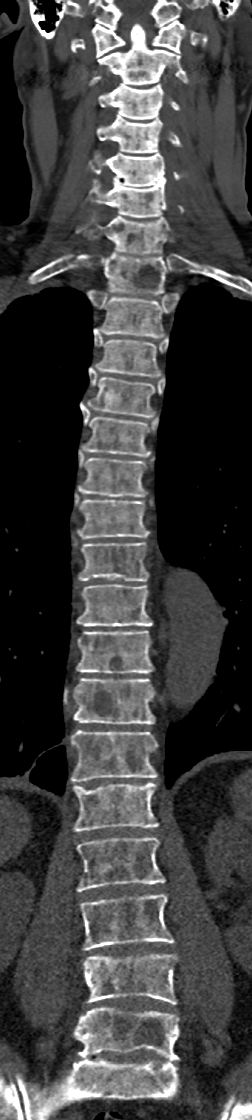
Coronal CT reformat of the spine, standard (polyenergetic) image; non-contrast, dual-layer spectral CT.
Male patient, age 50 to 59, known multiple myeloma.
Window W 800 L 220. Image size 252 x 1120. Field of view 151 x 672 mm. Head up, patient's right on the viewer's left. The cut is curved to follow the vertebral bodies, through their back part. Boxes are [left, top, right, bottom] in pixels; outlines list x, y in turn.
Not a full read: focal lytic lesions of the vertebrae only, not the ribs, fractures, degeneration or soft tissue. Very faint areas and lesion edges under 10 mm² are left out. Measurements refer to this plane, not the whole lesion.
Vertebrae in view: C1 to L5.
Vertebrae:
C1: [71, 21, 207, 57]; C2: [90, 26, 187, 84]; C3: [98, 83, 180, 119]; C4: [96, 115, 180, 152]; C5: [89, 153, 180, 186]; C6: [86, 180, 183, 217]; C7: [76, 216, 173, 253]; T1: [104, 253, 166, 295]; T2: [102, 297, 163, 337]; T3: [96, 340, 160, 376]; T4: [88, 377, 153, 417]; T5: [84, 417, 149, 456]; T6: [79, 458, 146, 495]; T7: [78, 500, 148, 538]; T8: [79, 542, 149, 581]; T9: [77, 585, 152, 624]; T10: [76, 631, 153, 672]; T11: [73, 678, 155, 724]; T12: [70, 731, 157, 781]; L1: [73, 784, 158, 831]; L2: [77, 838, 164, 890]; L3: [81, 895, 173, 949]; L4: [84, 955, 177, 1004]; L5: [73, 1007, 178, 1060]
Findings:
0.5 x 0.3 cm lytic lesion, at [93, 163, 100, 168].
0.5 x 0.4 cm lytic lesion, at [145, 193, 152, 200].
0.7 x 0.4 cm lytic lesion, at [115, 224, 124, 230].
1.7 x 1.4 cm lytic lesion, at [134, 264, 159, 288].
0.4 x 0.4 cm lytic lesion, at [126, 362, 132, 368].
0.7 x 0.4 cm lytic lesion, in 3 parts (size of the first), [99, 395, 105, 406], [121, 396, 128, 403] and [127, 388, 133, 396].
0.5 x 0.3 cm lytic lesion, at [98, 442, 104, 447].
0.5 x 0.3 cm lytic lesion, at [120, 478, 127, 484].
1.0 x 0.7 cm lytic lesion, at [111, 548, 125, 562].
0.8 x 0.3 cm lytic lesion, at [136, 562, 140, 574].
0.6 x 0.4 cm lytic lesion, at [122, 589, 130, 595].
0.8 x 0.5 cm lytic lesion, at [129, 609, 140, 619].
0.7 x 0.4 cm lytic lesion, at [82, 634, 88, 644].
0.6 x 0.4 cm lytic lesion, at [104, 636, 110, 643].
1.0 x 0.9 cm lytic lesion, at [108, 656, 123, 670].
1.8 x 1.5 cm lytic lesion, at [87, 690, 114, 716].
0.6 x 0.5 cm lytic lesion, at [123, 689, 130, 696].
0.4 x 0.3 cm lytic lesion, at [133, 710, 137, 716].
0.9 x 0.4 cm lytic lesion, at [107, 757, 113, 770].
1.4 x 0.9 cm lytic lesion, at [127, 751, 142, 771].
1.4 x 1.0 cm lytic lesion, at [107, 865, 127, 881].
2.3 x 1.0 cm lytic lesion, at [136, 842, 152, 878].
1.6 x 1.2 cm lytic lesion, at [90, 915, 109, 941].
1.8 x 0.8 cm lytic lesion, at [122, 902, 136, 932].
1.4 x 0.9 cm lytic lesion, at [144, 899, 158, 920].
1.5 x 0.8 cm lytic lesion, in 2 parts (size of the first), [121, 981, 145, 994] and [101, 978, 113, 995].
1.6 x 1.2 cm lytic lesion, in 2 parts (size of the first), [113, 1016, 132, 1039] and [103, 1012, 110, 1024].
2.1 x 1.8 cm lytic lesion, at [133, 1018, 164, 1048].